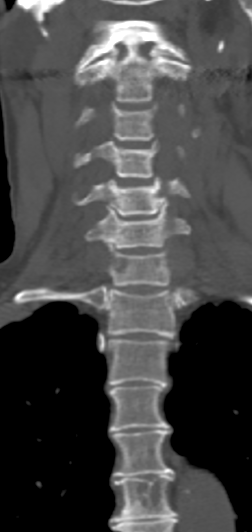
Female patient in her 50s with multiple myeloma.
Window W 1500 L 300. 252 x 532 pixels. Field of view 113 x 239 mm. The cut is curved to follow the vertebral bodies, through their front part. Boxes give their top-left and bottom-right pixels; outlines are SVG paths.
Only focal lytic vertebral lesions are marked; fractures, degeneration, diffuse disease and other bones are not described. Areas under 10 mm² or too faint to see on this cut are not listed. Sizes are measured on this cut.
Spine CT, coronal reformat, conventional image; non-contrast, dual-layer spectral CT.
Levels shown: C1 to T6.
Levels:
C1: x1=78 y1=20 x2=184 y2=68; C2: x1=74 y1=40 x2=190 y2=101; C3: x1=78 y1=106 x2=183 y2=140; C4: x1=74 y1=142 x2=155 y2=177; C5: x1=76 y1=179 x2=188 y2=215; C6: x1=84 y1=210 x2=190 y2=248; C7: x1=110 y1=252 x2=168 y2=285; T1: x1=107 y1=290 x2=175 y2=336; T2: x1=108 y1=339 x2=167 y2=384; T3: x1=110 y1=386 x2=167 y2=430; T4: x1=113 y1=431 x2=172 y2=475; T5: x1=113 y1=475 x2=175 y2=520; T6: x1=113 y1=519 x2=175 y2=531
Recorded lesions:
Osteolytic lesion, 7 x 5 mm, at x1=116 y1=259 x2=127 y2=271. 12 x 5 mm osteolytic lesion, seen as 2 separate areas, of which the first was measured, x1=150 y1=480 x2=160 y2=506 and x1=137 y1=483 x2=146 y2=506.
Total: two osteolytic lesions. Largest: 12 x 5 mm.